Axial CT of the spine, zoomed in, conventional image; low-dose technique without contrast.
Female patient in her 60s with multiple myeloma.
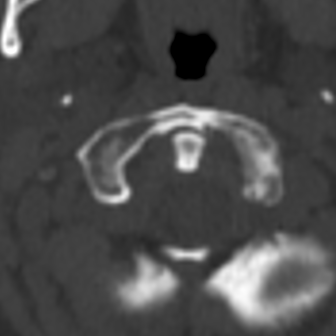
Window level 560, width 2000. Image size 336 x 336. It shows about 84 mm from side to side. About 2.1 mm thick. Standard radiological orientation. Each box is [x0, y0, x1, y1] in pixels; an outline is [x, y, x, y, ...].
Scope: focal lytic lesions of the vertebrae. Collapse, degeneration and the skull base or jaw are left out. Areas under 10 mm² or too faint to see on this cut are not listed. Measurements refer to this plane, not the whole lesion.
Levels in the slice: C1 and C2.
Vertebra: [77, 103, 285, 260].
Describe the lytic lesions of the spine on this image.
No lytic lesion is recorded on this cut.